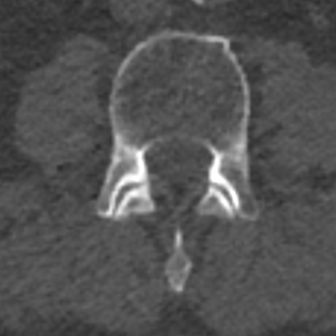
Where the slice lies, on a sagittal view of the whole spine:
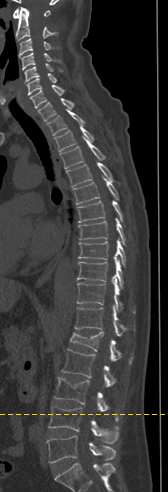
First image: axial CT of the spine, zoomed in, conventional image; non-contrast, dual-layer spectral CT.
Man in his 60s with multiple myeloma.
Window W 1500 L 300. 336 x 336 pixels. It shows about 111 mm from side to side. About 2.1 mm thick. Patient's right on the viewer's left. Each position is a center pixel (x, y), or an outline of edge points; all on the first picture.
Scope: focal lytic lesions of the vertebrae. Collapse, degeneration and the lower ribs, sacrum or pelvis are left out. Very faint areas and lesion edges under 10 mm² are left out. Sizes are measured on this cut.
Levels in the slice: L3 and L4.
Findings:
Osteolytic lesion, 13 mm, outline (195, 95) (216, 95) (219, 103) (231, 104) (231, 113) (213, 120) (212, 109) (204, 108) (203, 102) (195, 99); about -10 HU inside.